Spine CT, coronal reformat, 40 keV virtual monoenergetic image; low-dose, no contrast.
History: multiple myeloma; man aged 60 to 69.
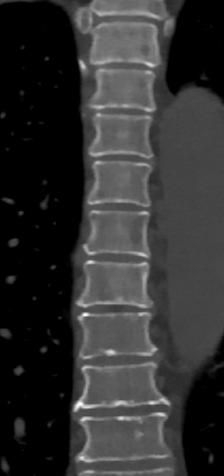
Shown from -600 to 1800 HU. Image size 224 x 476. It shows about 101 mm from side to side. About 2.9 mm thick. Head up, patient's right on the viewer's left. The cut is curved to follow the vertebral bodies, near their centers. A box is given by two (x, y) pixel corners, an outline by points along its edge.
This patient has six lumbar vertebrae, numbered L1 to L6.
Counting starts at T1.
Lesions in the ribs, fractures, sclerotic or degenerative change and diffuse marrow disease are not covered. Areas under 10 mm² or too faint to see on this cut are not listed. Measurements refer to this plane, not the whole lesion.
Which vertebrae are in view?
The image shows T1 to T11.
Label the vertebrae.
T1: (90, 0)-(167, 19)
T2: (90, 22)-(160, 66)
T3: (89, 69)-(155, 110)
T4: (90, 113)-(152, 157)
T5: (88, 161)-(152, 205)
T6: (83, 211)-(150, 256)
T7: (77, 260)-(152, 306)
T8: (77, 313)-(156, 358)
T9: (75, 363)-(169, 409)
T10: (77, 413)-(169, 462)
T11: (79, 468)-(173, 475)
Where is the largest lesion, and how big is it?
1.4 x 0.8 cm focal osteolytic lesion, at (126, 215)-(143, 243).
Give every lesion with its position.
- 1.4 x 0.8 cm focal osteolytic lesion, at (126, 215)-(143, 243).
- 1.2 x 0.8 cm focal osteolytic lesion, at (90, 282)-(112, 299).